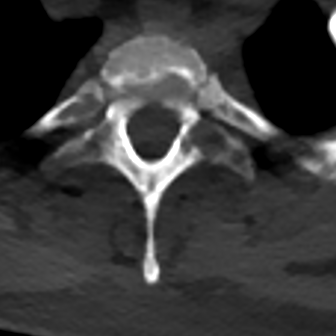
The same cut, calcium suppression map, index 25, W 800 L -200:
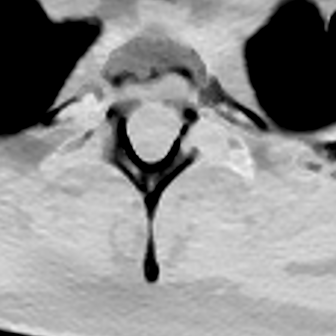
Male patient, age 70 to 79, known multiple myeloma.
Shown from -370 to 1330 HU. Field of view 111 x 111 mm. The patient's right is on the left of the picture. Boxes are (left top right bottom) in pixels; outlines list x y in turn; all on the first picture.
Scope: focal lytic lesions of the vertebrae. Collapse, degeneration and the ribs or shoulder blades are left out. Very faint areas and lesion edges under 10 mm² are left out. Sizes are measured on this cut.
First image: axial CT of the spine, zoomed in, 40 keV virtual monoenergetic image; low-dose, no contrast.
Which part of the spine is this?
Thoracic spine.
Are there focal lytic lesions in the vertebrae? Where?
No lytic lesion is recorded on this cut.